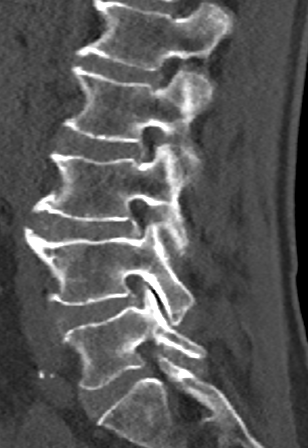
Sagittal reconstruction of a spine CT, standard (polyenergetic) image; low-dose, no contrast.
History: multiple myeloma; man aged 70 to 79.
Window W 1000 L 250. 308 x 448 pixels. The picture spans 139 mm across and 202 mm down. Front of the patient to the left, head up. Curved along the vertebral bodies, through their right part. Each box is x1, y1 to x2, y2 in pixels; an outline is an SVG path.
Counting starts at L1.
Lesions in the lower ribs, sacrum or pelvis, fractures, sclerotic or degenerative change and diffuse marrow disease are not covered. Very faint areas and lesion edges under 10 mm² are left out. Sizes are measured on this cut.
The image shows L1 to L5.
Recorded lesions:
No focal lytic lesion is marked on this image.